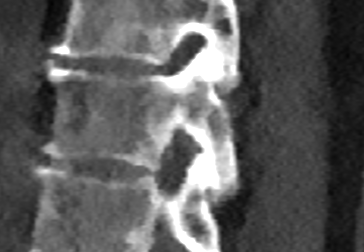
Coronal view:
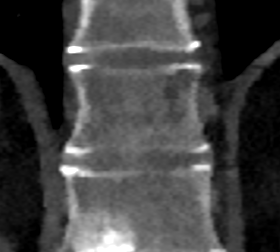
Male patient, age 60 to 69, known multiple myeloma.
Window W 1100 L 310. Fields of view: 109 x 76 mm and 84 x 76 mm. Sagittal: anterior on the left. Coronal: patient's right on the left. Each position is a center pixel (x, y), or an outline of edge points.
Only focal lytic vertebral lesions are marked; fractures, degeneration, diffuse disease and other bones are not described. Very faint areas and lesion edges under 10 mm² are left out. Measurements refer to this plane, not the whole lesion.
Spine CT, one level in sagittal and coronal reformats, monoenergetic 40 keV image; unenhanced low-dose dual-energy scan.
The pictures show the thoracic spine.
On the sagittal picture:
- 1.6 x 0.7 cm lytic lesion, outline (70, 81) (90, 82) (85, 86) (84, 94) (87, 114) (77, 132) (70, 124) (79, 115) (80, 106) (73, 103) (73, 94) (78, 88) (67, 83).
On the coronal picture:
- 1.7 x 0.8 cm lytic lesion, outline (180, 69) (191, 70) (193, 79) (189, 84) (180, 82) (177, 87) (175, 109) (183, 116) (177, 122) (167, 121) (169, 103) (163, 96) (163, 89) (166, 77).
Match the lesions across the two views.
Sagittal center (78, 106) matches coronal center (178, 95); AP 7 mm, transverse 9 mm, craniocaudal 16 mm.